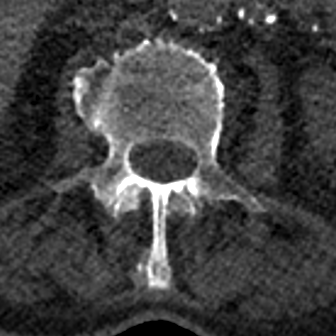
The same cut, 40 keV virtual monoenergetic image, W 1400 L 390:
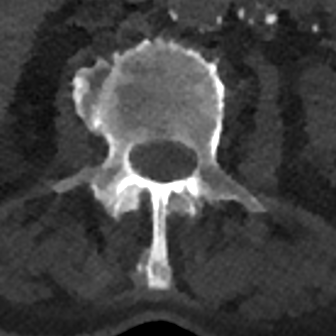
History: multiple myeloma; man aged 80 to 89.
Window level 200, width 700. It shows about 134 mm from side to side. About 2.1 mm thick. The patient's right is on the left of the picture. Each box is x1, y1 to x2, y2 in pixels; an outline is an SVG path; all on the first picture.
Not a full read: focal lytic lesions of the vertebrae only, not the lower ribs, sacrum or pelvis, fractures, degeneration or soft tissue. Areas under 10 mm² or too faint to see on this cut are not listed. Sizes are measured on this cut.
First image: axial CT slice, enlarged on the vertebra, conventional reconstruction; unenhanced low-dose dual-energy scan.
Region: lumbar spine.
Vertebra: x1=56 y1=37 x2=262 y2=287.
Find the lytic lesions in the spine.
| Finding | Size | Location |
|---|---|---|
| osteolytic lesion | 11 by 5 mm | x1=90 y1=68 x2=108 y2=90 |